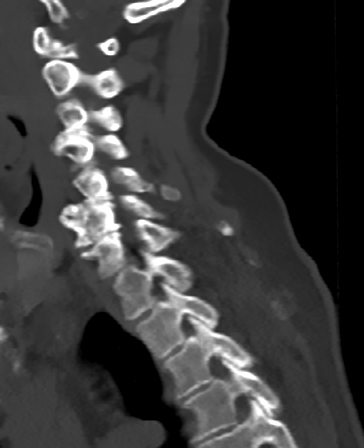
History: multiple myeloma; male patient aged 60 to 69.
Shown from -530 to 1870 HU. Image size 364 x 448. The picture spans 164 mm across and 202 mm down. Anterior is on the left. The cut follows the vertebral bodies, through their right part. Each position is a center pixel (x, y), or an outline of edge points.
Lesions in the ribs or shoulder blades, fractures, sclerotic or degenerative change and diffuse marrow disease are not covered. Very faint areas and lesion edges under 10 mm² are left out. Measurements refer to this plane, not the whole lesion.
Spine CT, sagittal reformat, virtual monoenergetic reconstruction at 40 keV; low-dose technique without contrast.
The image shows C1 to T5.
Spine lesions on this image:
[{"label": "lytic lesion", "size": "5 x 2 mm", "location": "center (70, 149)"}]